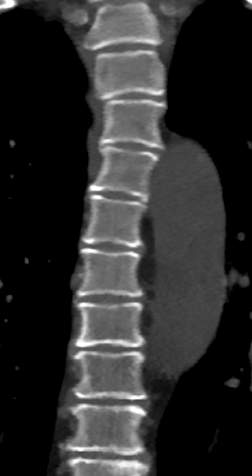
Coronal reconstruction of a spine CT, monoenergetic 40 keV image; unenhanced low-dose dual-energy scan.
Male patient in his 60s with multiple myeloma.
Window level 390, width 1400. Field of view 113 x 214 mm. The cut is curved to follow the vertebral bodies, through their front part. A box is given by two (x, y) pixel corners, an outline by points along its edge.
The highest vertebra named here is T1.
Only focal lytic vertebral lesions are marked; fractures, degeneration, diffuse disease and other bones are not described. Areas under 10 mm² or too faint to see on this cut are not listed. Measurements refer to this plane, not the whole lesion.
Levels shown: T1 to T10.
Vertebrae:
T1: (84, 2)-(160, 49); T2: (94, 51)-(165, 97); T3: (101, 100)-(162, 147); T4: (90, 147)-(158, 197); T5: (83, 195)-(144, 246); T6: (78, 249)-(141, 296); T7: (75, 302)-(145, 346); T8: (73, 351)-(145, 399); T9: (66, 405)-(145, 454); T10: (70, 458)-(147, 475)
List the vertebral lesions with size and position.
No lytic lesion was outlined on this cut.